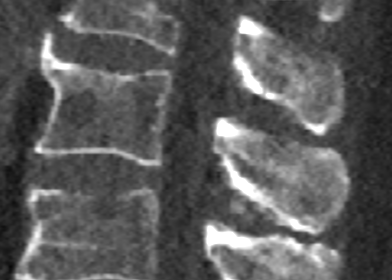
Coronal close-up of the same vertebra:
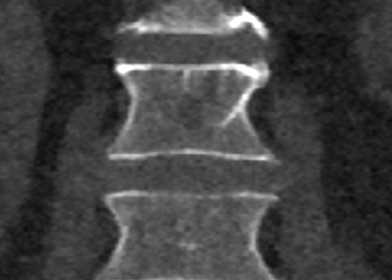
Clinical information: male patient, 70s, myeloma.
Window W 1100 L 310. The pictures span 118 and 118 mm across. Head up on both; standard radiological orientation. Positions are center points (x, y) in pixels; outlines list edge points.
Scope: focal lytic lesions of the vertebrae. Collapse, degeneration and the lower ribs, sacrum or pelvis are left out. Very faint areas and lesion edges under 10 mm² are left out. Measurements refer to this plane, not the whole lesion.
Two enlarged CT reformats of a vertebra, sagittal then coronal, conventional reconstruction; unenhanced low-dose dual-energy scan.
Region: thoracic and lumbar spine.
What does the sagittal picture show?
12 x 10 mm focal lytic lesion, at center (78, 110).
7 x 3 mm focal lytic lesion, at center (98, 141).
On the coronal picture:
11 x 7 mm focal lytic lesion, at center (189, 111).
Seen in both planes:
Sagittal center (78, 110) matches coronal center (189, 111); AP 11 mm, transverse 7 mm, craniocaudal 11 mm.